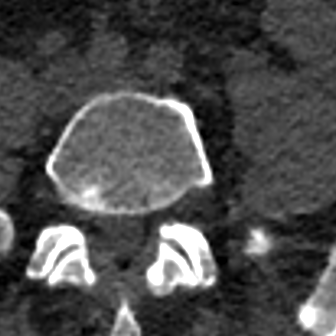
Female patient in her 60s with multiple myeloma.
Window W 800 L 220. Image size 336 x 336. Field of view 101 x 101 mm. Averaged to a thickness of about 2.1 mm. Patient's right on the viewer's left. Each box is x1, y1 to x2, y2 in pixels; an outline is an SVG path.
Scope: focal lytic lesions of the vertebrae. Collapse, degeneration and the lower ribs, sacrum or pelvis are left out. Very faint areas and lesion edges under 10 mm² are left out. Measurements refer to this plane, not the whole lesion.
Axial CT of the spine, zoomed in, standard (polyenergetic) image; low-dose, no contrast.
Lumbar spine.
The slice passes through L5.
Vertebra: x1=46 y1=90 x2=211 y2=294.
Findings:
No lytic lesion was outlined on this cut.